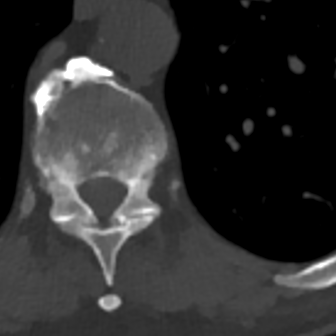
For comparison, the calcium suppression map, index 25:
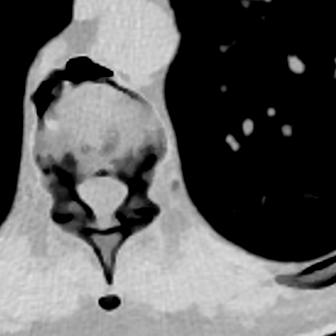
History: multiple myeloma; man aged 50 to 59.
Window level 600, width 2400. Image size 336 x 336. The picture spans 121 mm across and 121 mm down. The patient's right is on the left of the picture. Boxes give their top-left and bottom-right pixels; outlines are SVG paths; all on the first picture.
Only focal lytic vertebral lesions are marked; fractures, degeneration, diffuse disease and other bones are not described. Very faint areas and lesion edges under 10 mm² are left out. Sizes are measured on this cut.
First image: axial CT slice, enlarged on the vertebra, monoenergetic 40 keV image; unenhanced low-dose dual-energy scan.
The slice lies in the thoracic spine.
The slice cuts parts of T10 and T11.
The vertebra's cross-section is at x1=32 y1=59 x2=166 y2=222.
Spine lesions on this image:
No lytic lesion was outlined on this cut.